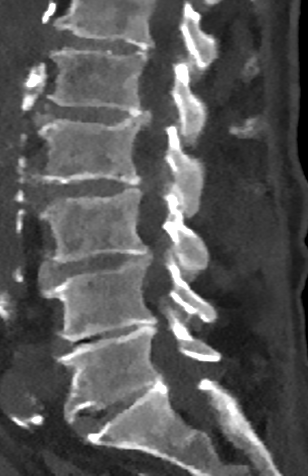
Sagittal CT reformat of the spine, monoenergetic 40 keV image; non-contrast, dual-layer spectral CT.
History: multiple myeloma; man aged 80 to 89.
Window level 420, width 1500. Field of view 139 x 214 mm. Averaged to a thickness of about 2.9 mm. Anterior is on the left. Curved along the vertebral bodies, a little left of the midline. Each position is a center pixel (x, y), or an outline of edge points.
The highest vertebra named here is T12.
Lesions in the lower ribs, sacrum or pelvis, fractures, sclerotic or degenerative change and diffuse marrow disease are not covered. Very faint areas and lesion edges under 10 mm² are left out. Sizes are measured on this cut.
Levels shown: T12 to L5.
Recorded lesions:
No focal lytic lesion is marked on this image.